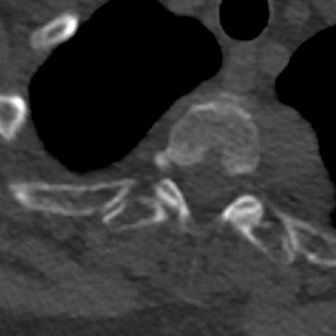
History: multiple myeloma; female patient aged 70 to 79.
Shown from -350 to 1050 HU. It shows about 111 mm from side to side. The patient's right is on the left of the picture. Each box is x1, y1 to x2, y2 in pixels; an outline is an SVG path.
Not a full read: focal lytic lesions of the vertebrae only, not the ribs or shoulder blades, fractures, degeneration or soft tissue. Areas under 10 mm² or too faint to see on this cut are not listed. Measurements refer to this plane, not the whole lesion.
Spine CT, axial close-up, standard (polyenergetic) image; low-dose, no contrast.
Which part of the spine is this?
Thoracic spine.
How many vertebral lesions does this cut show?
No lytic lesion is recorded on this cut.